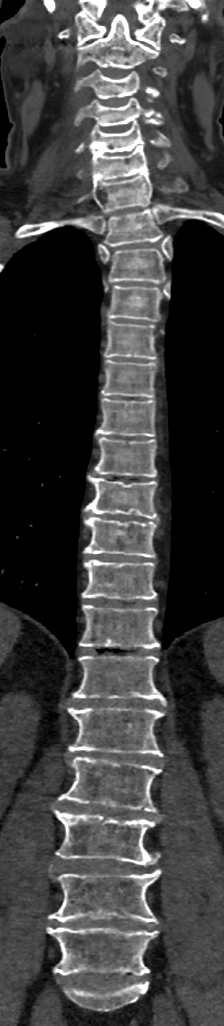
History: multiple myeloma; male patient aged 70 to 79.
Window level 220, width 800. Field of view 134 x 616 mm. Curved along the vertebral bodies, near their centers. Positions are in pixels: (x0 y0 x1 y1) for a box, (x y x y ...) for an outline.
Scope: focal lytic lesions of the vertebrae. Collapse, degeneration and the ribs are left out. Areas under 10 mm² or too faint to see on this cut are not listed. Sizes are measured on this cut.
Coronal CT reformat of the spine, conventional reconstruction; low-dose technique without contrast.
The image shows C1 to L5.
Spine lesions on this image:
14 x 6 mm focal lytic lesion, at (97 182 107 204). Focal lytic lesion, 7 x 4 mm, at (117 540 124 550). Focal lytic lesion, 6 x 4 mm, at (138 534 144 542). Focal lytic lesion, 10 x 7 mm, at (86 775 99 790). 11 x 7 mm focal lytic lesion, at (72 826 89 838). Focal lytic lesion, 10 x 7 mm, at (123 827 137 838).
Summary: six focal lytic lesions. The largest measures 14 x 6 mm.